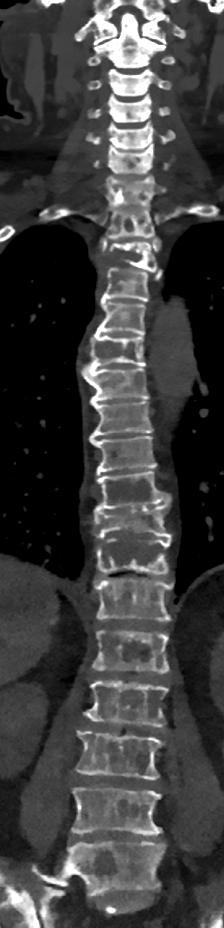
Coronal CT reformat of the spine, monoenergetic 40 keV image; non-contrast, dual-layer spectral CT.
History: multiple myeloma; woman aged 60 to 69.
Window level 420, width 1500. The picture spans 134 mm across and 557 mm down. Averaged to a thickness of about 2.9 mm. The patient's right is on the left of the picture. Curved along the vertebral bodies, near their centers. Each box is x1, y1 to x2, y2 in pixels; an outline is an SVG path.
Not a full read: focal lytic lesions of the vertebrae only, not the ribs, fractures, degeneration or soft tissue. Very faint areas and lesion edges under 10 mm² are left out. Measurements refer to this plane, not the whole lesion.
Vertebrae in view: C1 to L5.
Recorded lesions:
0.8 x 0.5 cm osteolytic lesion, in 3 parts (size of the first), x1=123 y1=219 x2=132 y2=231, x1=114 y1=215 x2=121 y2=227 and x1=138 y1=218 x2=144 y2=224.
1.8 x 0.8 cm osteolytic lesion, at x1=113 y1=249 x2=141 y2=261.
1.4 x 0.8 cm osteolytic lesion, in 2 parts (size of the first), x1=109 y1=272 x2=122 y2=293 and x1=135 y1=285 x2=144 y2=295.
1.1 x 0.6 cm osteolytic lesion, at x1=130 y1=308 x2=139 y2=325.
2.6 x 1.1 cm osteolytic lesion, at x1=94 y1=341 x2=137 y2=358.
0.9 x 0.5 cm osteolytic lesion, at x1=134 y1=373 x2=142 y2=387.
1.0 x 0.6 cm osteolytic lesion, at x1=109 y1=444 x2=119 y2=460.
2.8 x 1.5 cm osteolytic lesion, outline M125 479L129 480L132 484L141 479L148 482L151 488L149 499L145 501H122L119 499L114 504H109L107 502L106 482Z.
1.0 x 0.6 cm osteolytic lesion, at x1=142 y1=515 x2=153 y2=527.
3.8 x 1.7 cm osteolytic lesion, outline M119 540H136L148 545L160 544L163 551L156 555L155 560L148 562L146 565H139L136 559L133 558L129 563L117 566L113 557L109 555V567H104L101 556V541L110 543Z.
1.1 x 0.6 cm osteolytic lesion, in 2 parts (size of the first), x1=102 y1=591 x2=113 y2=608 and x1=122 y1=591 x2=131 y2=602.
0.7 x 0.5 cm osteolytic lesion, at x1=150 y1=589 x2=157 y2=600.
3.2 x 1.5 cm osteolytic lesion, in 3 parts (size of the first), outline M108 634L112 637H118L119 641L114 649L119 656L122 655L124 648L123 643L130 642L133 639L149 647V659L147 661H141L138 657L132 658L129 661H124L122 658L116 660L106 659L104 652L101 649L102 637L103 635Z, x1=154 y1=639 x2=160 y2=648 and x1=156 y1=656 x2=162 y2=666.
2.2 x 1.2 cm osteolytic lesion, in 3 parts (size of the first), outline M130 689L138 690L141 692L142 702L136 707H130V705L127 704L123 707L122 711L117 710L113 713L112 711L114 708L120 707L119 698L122 691Z, x1=147 y1=690 x2=162 y2=717 and outline M97 686L114 688L113 693L109 697V700L103 703V713L105 715L104 718L98 714L100 703L96 689Z.
0.5 x 0.4 cm osteolytic lesion, at x1=128 y1=712 x2=134 y2=719.
0.9 x 0.5 cm osteolytic lesion, at x1=78 y1=757 x2=89 y2=768.
0.6 x 0.6 cm osteolytic lesion, at x1=86 y1=734 x2=95 y2=743.
2.2 x 1.5 cm osteolytic lesion, in 2 parts (size of the first), x1=124 y1=740 x2=149 y2=774 and x1=107 y1=742 x2=123 y2=763.
2.2 x 1.2 cm osteolytic lesion, at x1=117 y1=800 x2=149 y2=823.
2.2 x 1.7 cm osteolytic lesion, at x1=81 y1=849 x2=117 y2=877.
0.7 x 0.5 cm osteolytic lesion, at x1=128 y1=863 x2=138 y2=873.